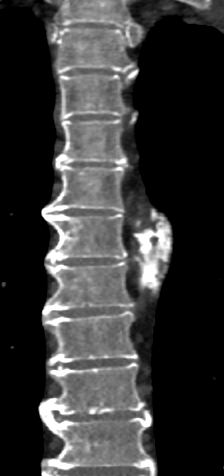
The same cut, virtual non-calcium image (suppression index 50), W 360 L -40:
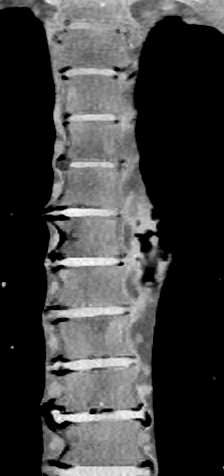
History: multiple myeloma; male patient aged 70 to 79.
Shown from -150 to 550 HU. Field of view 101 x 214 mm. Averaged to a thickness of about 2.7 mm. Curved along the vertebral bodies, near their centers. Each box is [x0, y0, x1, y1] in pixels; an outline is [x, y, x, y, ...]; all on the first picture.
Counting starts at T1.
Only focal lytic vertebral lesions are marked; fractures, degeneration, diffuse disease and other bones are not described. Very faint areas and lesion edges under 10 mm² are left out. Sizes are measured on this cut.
First image: coronal CT reformat of the spine, conventional reconstruction; unenhanced low-dose dual-energy scan.
The image shows T1 to T10.
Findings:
| Label | Size on this cut | Position |
|---|---|---|
| focal osteolytic lesion | 1.1 x 0.4 cm | [66, 86, 75, 110] |
| focal osteolytic lesion | 0.6 x 0.3 cm | [106, 136, 112, 149] |
| focal osteolytic lesion | 0.9 x 0.6 cm | [102, 173, 115, 191] |